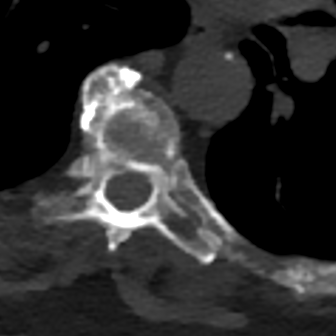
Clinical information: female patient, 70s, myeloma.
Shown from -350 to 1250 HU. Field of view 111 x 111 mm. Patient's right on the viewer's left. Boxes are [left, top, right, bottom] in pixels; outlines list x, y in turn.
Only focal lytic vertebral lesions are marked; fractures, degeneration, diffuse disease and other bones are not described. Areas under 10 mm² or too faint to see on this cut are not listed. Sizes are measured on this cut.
Axial CT slice, enlarged on the vertebra, monoenergetic 40 keV image; low-dose technique without contrast.
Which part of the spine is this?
Thoracic spine.
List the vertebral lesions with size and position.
No lytic lesion was outlined on this cut.